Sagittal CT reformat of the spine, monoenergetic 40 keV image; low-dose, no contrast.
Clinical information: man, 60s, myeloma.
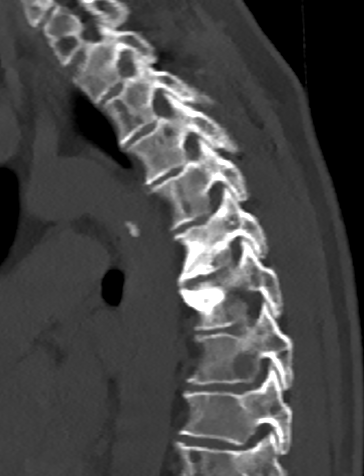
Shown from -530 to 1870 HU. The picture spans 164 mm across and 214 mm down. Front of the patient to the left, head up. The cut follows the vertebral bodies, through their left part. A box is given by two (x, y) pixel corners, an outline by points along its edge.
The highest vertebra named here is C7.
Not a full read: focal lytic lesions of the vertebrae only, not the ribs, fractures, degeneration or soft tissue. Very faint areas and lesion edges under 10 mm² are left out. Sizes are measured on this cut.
The image shows C7 to T10.
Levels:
C7: (21, 0)-(53, 26); T1: (42, 0)-(128, 65); T2: (75, 25)-(156, 102); T3: (105, 58)-(210, 143); T4: (130, 95)-(234, 183); T5: (153, 141)-(248, 227); T6: (175, 190)-(267, 283); T7: (180, 242)-(282, 329); T8: (188, 304)-(293, 388); T9: (181, 369)-(291, 454); T10: (177, 434)-(284, 475)
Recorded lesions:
8 by 7 mm lytic lesion, at (59, 36)-(76, 52). 14 by 5 mm lytic lesion, at (114, 100)-(130, 129). 12 by 10 mm lytic lesion, at (233, 355)-(254, 377). Lytic lesion, 7 by 4 mm, at (190, 451)-(200, 465).
Summary: four lytic lesions. Largest: 14 by 5 mm.